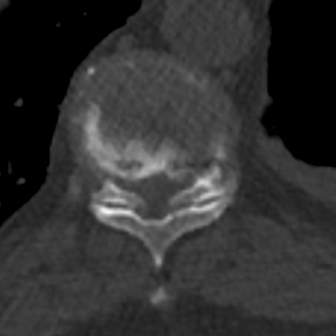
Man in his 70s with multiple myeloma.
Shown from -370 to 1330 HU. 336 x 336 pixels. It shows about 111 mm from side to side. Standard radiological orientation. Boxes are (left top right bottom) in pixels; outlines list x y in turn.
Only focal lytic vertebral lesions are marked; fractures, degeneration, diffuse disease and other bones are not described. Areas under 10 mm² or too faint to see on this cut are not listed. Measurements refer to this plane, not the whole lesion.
Spine CT, axial close-up, standard (polyenergetic) image; unenhanced low-dose dual-energy scan.
Region: thoracic spine.
Lesions:
No lytic lesion was outlined on this cut.